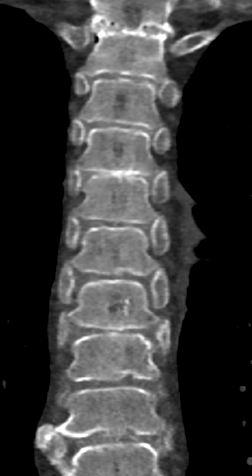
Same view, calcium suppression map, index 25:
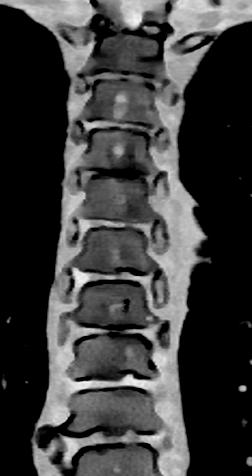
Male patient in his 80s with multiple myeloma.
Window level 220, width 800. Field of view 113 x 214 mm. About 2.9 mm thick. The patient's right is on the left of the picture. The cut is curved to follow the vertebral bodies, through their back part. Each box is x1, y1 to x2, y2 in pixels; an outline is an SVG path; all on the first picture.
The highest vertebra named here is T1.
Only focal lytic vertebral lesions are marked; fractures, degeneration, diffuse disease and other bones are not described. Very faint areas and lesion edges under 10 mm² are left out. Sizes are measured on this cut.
Top picture: coronal CT reformat of the spine, conventional image; low-dose technique without contrast.
The image shows T1 to T10.
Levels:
T1: x1=90 y1=0 x2=175 y2=30
T2: x1=85 y1=29 x2=167 y2=79
T3: x1=81 y1=79 x2=158 y2=127
T4: x1=79 y1=127 x2=156 y2=174
T5: x1=77 y1=174 x2=154 y2=222
T6: x1=72 y1=227 x2=156 y2=275
T7: x1=70 y1=280 x2=156 y2=329
T8: x1=66 y1=334 x2=158 y2=380
T9: x1=46 y1=387 x2=164 y2=436
T10: x1=43 y1=442 x2=162 y2=475
Findings:
No focal lytic lesion is marked on this image.